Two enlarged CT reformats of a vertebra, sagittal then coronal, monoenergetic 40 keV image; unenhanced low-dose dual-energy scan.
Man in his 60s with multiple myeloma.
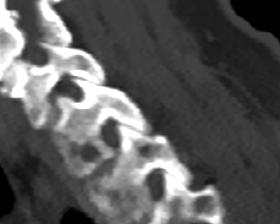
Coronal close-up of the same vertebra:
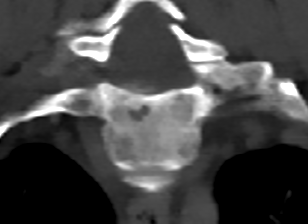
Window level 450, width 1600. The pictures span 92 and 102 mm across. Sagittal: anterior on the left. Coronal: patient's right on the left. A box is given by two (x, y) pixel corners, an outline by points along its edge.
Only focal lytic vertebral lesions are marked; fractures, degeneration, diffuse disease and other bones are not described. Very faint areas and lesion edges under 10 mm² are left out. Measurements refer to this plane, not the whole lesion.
Cervical and thoracic spine.
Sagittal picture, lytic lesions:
- 11 mm lytic lesion, at (69, 141)-(100, 162).
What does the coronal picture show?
8 mm lytic lesion, at (114, 136)-(132, 160).
7 mm lytic lesion, at (128, 106)-(147, 121).
8 mm lytic lesion, at (178, 140)-(200, 157).
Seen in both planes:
The lesion at (69, 141)-(100, 162) (sagittal) is the one at (114, 136)-(132, 160) (coronal).